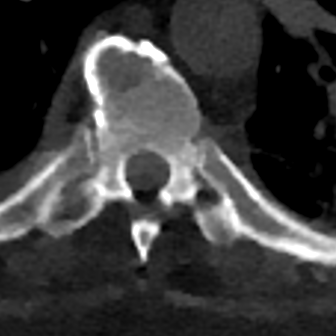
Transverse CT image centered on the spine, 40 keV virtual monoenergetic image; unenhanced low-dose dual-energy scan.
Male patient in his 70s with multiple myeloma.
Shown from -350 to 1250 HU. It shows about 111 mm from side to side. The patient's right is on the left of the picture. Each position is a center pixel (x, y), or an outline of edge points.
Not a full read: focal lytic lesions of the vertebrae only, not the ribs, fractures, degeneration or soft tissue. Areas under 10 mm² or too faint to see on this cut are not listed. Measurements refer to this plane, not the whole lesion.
The slice lies in the thoracic spine.
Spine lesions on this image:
18 x 14 mm lytic lesion, at center (123, 70).
Total: one lytic lesion.